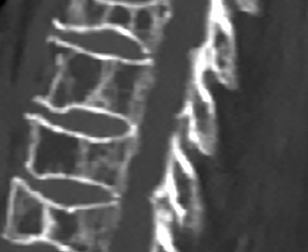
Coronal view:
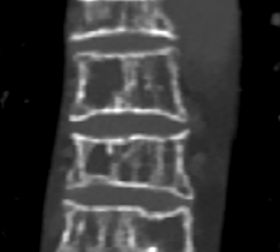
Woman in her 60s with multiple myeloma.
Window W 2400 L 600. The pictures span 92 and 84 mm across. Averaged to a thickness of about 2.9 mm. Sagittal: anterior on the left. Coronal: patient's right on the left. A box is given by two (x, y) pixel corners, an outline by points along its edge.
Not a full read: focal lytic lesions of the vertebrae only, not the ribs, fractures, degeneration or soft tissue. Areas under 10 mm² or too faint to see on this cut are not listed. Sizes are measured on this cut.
Two enlarged CT reformats of a vertebra, sagittal then coronal, monoenergetic 40 keV image; non-contrast, dual-layer spectral CT.
The pictures show the thoracic spine.
Centered on T9. Neighbors in view: T8, T10 and T11.
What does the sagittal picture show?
[{"label": "focal lytic lesion", "size": "9 x 4 mm", "location": "in 3 parts (size of the first), (137, 9)-(149, 38), (108, 6)-(130, 24) and (85, 0)-(103, 22)"},
{"label": "focal lytic lesion", "size": "18 x 12 mm", "location": "in 2 parts (size of the first), (56, 49)-(100, 106) and (114, 65)-(139, 112)"},
{"label": "focal lytic lesion", "size": "16 x 13 mm", "location": "in 3 parts (size of the first), (33, 129)-(77, 172), (88, 145)-(103, 159) and (100, 172)-(113, 182)"},
{"label": "focal lytic lesion", "size": "9 x 7 mm", "location": "in 2 parts (size of the first), (53, 210)-(77, 240) and (17, 206)-(38, 234)"}]
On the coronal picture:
[{"label": "focal lytic lesion", "size": "19 x 7 mm", "location": "outline (119, 1) (138, 7) (142, 14) (135, 15) (129, 21) (127, 13) (123, 11) (113, 26) (100, 26) (90, 30) (83, 27) (83, 22) (105, 20) (108, 17) (109, 4)"},
{"label": "focal lytic lesion", "size": "16 x 11 mm", "location": "in 3 parts (size of the first), (83, 59)-(124, 106), (151, 55)-(175, 111) and (135, 75)-(153, 106)"},
{"label": "focal lytic lesion", "size": "15 x 10 mm", "location": "in 3 parts (size of the first), (86, 145)-(130, 180), (164, 142)-(175, 184) and (138, 148)-(153, 180)"},
{"label": "focal lytic lesion", "size": "partly shown", "location": "in 2 parts, (135, 215)-(184, 251) and (79, 214)-(98, 251)"}]